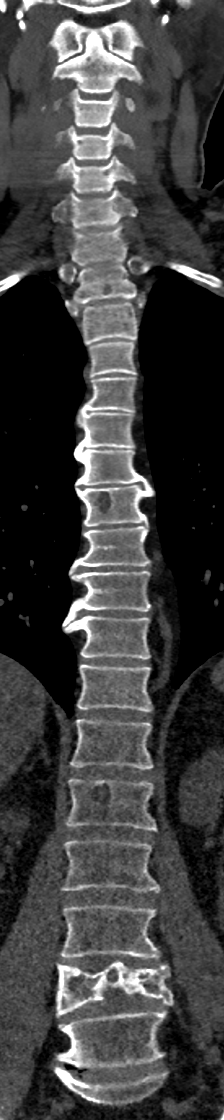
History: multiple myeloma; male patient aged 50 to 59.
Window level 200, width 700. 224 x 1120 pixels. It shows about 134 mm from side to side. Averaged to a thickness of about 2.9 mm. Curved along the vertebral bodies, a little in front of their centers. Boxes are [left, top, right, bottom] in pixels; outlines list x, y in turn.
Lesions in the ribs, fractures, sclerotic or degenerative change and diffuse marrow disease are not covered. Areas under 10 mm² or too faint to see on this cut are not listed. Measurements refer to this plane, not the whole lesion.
Coronal CT reformat of the spine, standard (polyenergetic) image; unenhanced low-dose dual-energy scan.
Levels shown: C1 to L5.
Findings:
6 x 5 mm lytic lesion, at [103, 285, 111, 294]. Lytic lesion, 13 x 10 mm, at [95, 492, 111, 513]. 13 x 11 mm lytic lesion, outline [105, 784, 108, 787, 110, 797, 108, 799, 108, 802, 105, 805, 102, 805, 90, 795, 90, 791, 95, 786, 102, 786]. Lytic lesion, 16 x 12 mm, seen as 2 separate areas, of which the first was measured, [69, 976, 90, 995] and [108, 969, 116, 981].
Summary: four lytic lesions. Largest: 16 x 12 mm.